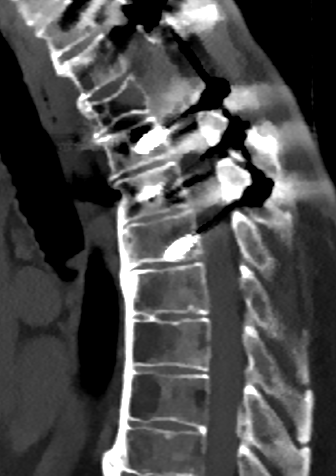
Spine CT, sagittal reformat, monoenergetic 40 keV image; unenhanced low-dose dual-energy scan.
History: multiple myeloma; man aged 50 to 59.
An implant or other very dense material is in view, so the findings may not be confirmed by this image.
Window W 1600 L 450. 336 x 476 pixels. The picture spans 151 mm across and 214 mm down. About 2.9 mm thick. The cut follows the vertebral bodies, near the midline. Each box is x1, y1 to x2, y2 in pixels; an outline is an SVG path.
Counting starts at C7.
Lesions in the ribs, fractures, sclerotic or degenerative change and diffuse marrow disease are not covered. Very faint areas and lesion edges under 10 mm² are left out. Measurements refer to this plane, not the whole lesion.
The image shows C7 to T11.
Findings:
[{"label": "focal lytic lesion", "size": "18 by 12 mm", "location": "seen as 2 separate areas, of which the first was measured, x1=109 y1=84 x2=145 y2=116 and x1=94 y1=106 x2=104 y2=112"},
{"label": "focal lytic lesion", "size": "17 by 12 mm", "location": "x1=135 y1=277 x2=162 y2=309"},
{"label": "focal lytic lesion", "size": "20 by 18 mm", "location": "x1=133 y1=322 x2=173 y2=361"},
{"label": "focal lytic lesion", "size": "12 by 4 mm", "location": "x1=198 y1=324 x2=206 y2=349"},
{"label": "focal lytic lesion", "size": "21 by 13 mm", "location": "x1=131 y1=374 x2=160 y2=418"},
{"label": "focal lytic lesion", "size": "8 by 6 mm", "location": "x1=194 y1=389 x2=206 y2=406"},
{"label": "focal lytic lesion", "size": "8 by 5 mm", "location": "x1=190 y1=441 x2=201 y2=456"}]